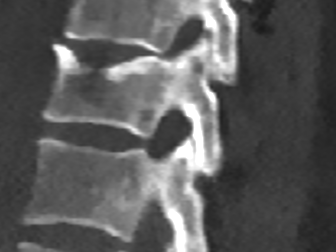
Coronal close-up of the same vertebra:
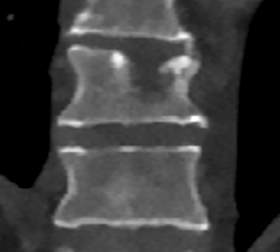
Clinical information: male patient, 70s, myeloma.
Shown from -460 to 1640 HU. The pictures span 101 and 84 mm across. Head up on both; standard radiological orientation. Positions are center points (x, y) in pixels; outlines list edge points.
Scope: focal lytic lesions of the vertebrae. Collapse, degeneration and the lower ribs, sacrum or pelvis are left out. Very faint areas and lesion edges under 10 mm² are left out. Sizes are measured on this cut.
Spine CT, one level in sagittal and coronal reformats, virtual monoenergetic reconstruction at 40 keV; low-dose, no contrast.
Thoracic spine.
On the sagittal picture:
No lytic lesion was outlined on this cut.
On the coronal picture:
No focal lytic lesion is marked on this image.